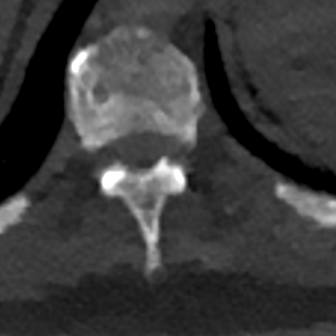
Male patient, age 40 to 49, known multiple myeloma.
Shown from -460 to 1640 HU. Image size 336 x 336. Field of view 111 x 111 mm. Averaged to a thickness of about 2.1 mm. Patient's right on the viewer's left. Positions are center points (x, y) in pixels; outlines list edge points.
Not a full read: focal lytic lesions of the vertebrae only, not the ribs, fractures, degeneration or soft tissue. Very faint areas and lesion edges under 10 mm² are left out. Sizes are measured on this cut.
Axial CT of the spine, zoomed in, virtual monoenergetic reconstruction at 40 keV; non-contrast, dual-layer spectral CT.
Thoracic spine.
Level: T11.
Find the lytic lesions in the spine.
8 x 5 mm osteolytic lesion, at center (100, 91). Osteolytic lesion, 18 x 9 mm, seen as 2 separate areas, of which the first was measured, outline (134, 35) (146, 38) (148, 42) (144, 46) (136, 44) (132, 55) (124, 47) (121, 57) (115, 55) (108, 60) (110, 64) (108, 67) (97, 61) (101, 41) (114, 50) (116, 48) (114, 42) (123, 41) (129, 44) and center (143, 57).
In all, two osteolytic lesions on this image. Largest: 18 x 9 mm.